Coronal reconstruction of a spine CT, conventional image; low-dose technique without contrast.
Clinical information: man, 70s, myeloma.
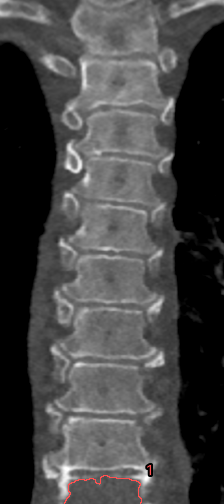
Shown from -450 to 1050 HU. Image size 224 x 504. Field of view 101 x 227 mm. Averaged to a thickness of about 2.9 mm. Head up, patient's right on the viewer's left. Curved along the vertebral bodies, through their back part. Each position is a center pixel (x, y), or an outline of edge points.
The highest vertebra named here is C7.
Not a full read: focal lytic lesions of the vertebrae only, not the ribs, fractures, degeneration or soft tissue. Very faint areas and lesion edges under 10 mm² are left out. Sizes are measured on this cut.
The image shows C7 to T10.
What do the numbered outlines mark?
1. Focal lytic lesion, partly shown, outline (104, 476) (137, 482) (139, 503) (65, 503) (71, 494) (70, 484) (79, 480) (92, 479) (99, 485); about 30 HU inside.